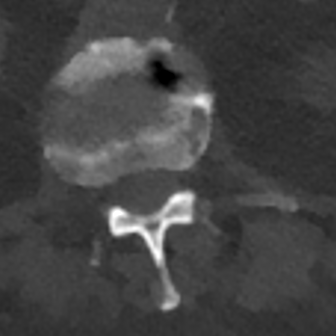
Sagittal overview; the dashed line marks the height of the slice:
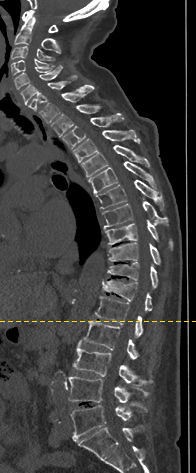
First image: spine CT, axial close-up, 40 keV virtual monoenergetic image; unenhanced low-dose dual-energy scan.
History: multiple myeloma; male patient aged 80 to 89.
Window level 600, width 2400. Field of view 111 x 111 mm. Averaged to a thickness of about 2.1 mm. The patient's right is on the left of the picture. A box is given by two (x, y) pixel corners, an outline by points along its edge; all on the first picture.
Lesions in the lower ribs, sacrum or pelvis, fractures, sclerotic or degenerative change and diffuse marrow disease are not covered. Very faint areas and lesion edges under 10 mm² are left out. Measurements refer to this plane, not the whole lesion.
Levels in the slice: L1 and L2.
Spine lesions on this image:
No lytic lesion is recorded on this cut.